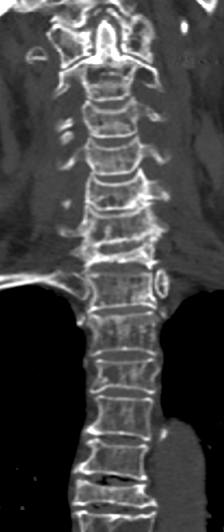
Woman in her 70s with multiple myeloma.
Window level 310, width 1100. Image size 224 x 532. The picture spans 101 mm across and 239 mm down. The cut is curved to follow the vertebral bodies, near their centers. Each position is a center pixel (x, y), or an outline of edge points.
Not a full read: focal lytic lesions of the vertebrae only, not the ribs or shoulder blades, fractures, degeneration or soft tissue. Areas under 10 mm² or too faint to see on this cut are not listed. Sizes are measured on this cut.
Coronal CT reformat of the spine, conventional reconstruction; low-dose, no contrast.
Levels shown: C1 to T7.
Recorded lesions:
7 mm focal osteolytic lesion, at center (136, 42). Focal osteolytic lesion, 10 mm, at center (97, 75). Focal osteolytic lesion, 11 mm, at center (111, 201). Focal osteolytic lesion, 10 mm, in 2 parts (size of the first), center (99, 229) and center (117, 232). 8 mm focal osteolytic lesion, in 3 parts (size of the first), center (134, 336), center (109, 337) and center (146, 340). Focal osteolytic lesion, 8 mm, at center (111, 373). 8 mm focal osteolytic lesion, at center (149, 370). Focal osteolytic lesion, 8 mm, in 3 parts (size of the first), center (117, 411), center (138, 411) and center (139, 425). Focal osteolytic lesion, 7 mm, at center (103, 456). Partly shown focal osteolytic lesion, in 2 parts, center (131, 525) and center (99, 524).
Total: ten focal osteolytic lesions.